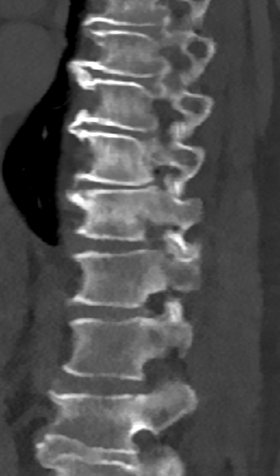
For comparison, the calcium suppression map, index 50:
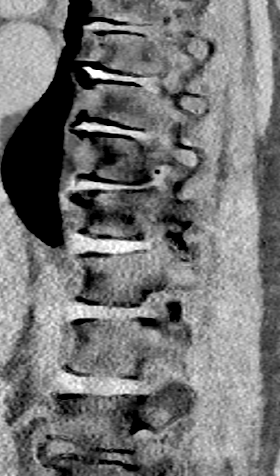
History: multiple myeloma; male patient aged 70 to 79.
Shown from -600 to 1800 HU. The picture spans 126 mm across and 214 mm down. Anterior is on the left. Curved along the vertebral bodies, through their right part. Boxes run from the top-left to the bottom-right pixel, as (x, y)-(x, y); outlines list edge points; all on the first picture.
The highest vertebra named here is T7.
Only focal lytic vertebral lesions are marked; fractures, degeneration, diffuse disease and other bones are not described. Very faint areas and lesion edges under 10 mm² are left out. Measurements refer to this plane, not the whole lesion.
Top picture: sagittal CT reformat of the spine, 40 keV virtual monoenergetic image; low-dose, no contrast.
Vertebrae in view: T7 to L3.
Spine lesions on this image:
No lytic lesion is recorded on this cut.